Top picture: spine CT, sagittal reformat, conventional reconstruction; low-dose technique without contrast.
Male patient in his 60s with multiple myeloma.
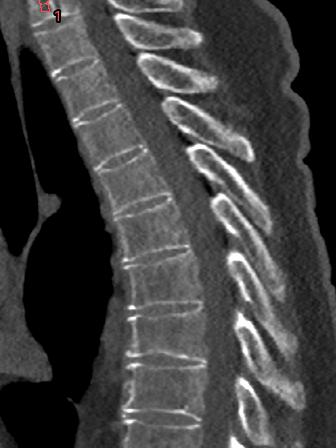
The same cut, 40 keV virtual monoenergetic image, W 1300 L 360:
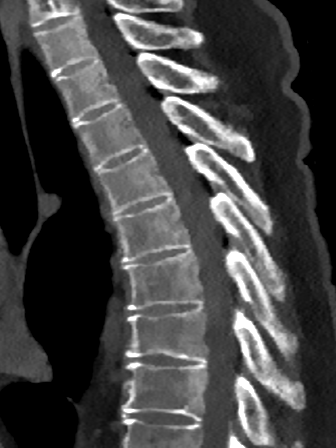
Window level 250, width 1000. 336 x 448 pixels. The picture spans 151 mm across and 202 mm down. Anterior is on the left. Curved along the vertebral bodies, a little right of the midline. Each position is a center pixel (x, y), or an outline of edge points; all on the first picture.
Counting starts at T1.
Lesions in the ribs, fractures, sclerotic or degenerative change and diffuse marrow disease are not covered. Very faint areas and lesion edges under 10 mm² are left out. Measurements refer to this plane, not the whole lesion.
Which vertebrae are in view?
Levels shown: T1 to T10.
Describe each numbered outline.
1. Partly shown focal lytic lesion, at center (44, 5).